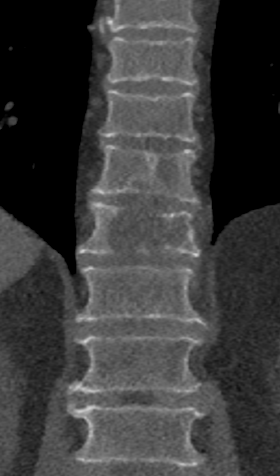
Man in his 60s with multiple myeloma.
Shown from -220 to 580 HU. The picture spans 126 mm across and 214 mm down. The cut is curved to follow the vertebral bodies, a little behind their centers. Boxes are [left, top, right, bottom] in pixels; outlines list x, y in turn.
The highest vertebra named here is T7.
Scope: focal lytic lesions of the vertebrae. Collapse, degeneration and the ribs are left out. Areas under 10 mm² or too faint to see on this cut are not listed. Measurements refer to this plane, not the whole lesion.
Coronal reconstruction of a spine CT, 120 keV virtual monoenergetic image; unenhanced low-dose dual-energy scan.
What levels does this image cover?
Levels shown: T7 to L2.
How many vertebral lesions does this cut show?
Four focal lytic lesions.
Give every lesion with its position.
Focal lytic lesion, 13 by 4 mm, at [172, 49, 183, 76].
Focal lytic lesion, 15 by 8 mm, at [158, 157, 174, 188].
Focal lytic lesion, 36 by 19 mm, outline [127, 209, 155, 214, 168, 224, 169, 229, 174, 227, 175, 218, 182, 217, 185, 226, 183, 240, 155, 248, 147, 248, 142, 242, 134, 250, 115, 251, 106, 236, 108, 225, 119, 212].
Focal lytic lesion, 17 by 9 mm, outline [162, 421, 178, 422, 177, 426, 171, 427, 179, 428, 183, 433, 174, 439, 166, 440, 161, 431, 147, 429, 150, 427, 157, 427, 160, 429, 162, 427].